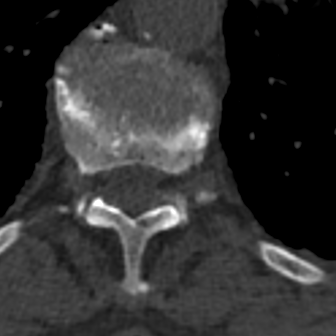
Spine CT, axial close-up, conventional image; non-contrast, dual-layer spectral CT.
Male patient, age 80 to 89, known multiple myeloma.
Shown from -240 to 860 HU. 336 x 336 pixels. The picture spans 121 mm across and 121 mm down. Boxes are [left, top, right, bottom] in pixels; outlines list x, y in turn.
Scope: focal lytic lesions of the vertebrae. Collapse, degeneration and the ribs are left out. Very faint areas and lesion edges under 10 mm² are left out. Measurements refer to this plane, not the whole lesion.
Region: thoracic spine.
The vertebra's cross-section is at [54, 78, 208, 293].
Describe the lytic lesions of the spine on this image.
No lytic lesion was outlined on this cut.